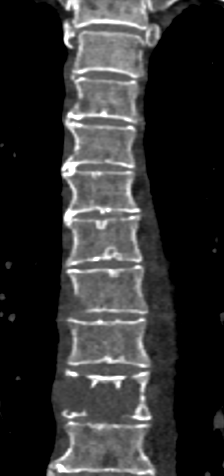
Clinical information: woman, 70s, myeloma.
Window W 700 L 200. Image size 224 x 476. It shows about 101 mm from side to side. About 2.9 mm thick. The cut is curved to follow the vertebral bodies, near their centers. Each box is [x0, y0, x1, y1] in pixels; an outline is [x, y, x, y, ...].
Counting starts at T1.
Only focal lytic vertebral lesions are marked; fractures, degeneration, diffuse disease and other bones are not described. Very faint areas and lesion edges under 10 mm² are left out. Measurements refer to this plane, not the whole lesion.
Coronal reconstruction of a spine CT, conventional image; low-dose, no contrast.
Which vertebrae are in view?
The image shows T1 to T10.
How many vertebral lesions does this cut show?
Seven focal lytic lesions.
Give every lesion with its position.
Partly shown focal lytic lesion, at [83, 0, 97, 9].
6 mm focal lytic lesion, at [79, 98, 89, 110].
7 mm focal lytic lesion, at [72, 297, 85, 311].
34 mm focal lytic lesion, outline [79, 376, 89, 380, 90, 388, 94, 388, 98, 383, 111, 383, 116, 389, 129, 377, 138, 384, 138, 405, 130, 415, 89, 413, 85, 409, 71, 411, 68, 406, 72, 401, 72, 380]; mean about 40 HU.
4 mm focal lytic lesion, at [74, 447, 80, 456].
8 mm focal lytic lesion, at [83, 427, 97, 439].
8 mm focal lytic lesion, at [101, 453, 117, 467]; mean about 20 HU.